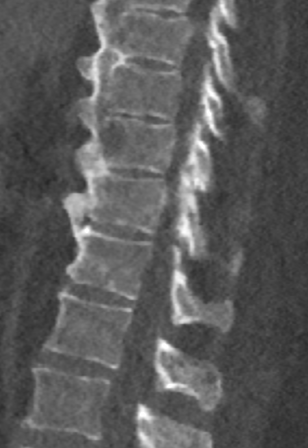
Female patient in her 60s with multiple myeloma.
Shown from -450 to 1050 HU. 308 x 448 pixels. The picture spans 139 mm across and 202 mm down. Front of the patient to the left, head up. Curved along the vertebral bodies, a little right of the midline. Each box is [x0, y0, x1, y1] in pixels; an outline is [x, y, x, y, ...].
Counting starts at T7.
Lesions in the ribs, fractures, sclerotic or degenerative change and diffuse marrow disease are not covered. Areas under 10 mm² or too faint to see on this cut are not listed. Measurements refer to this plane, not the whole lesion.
Spine CT, sagittal reformat, standard (polyenergetic) image; non-contrast, dual-layer spectral CT.
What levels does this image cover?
The image shows T7 to L2.
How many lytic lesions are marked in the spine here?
Six focal lytic lesions.
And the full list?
- Partly shown focal lytic lesion, at [105, 0, 126, 23].
- 6 x 3 mm focal lytic lesion, at [118, 31, 125, 43].
- 9 x 5 mm focal lytic lesion, at [97, 99, 109, 118].
- 14 x 12 mm focal lytic lesion, at [99, 122, 124, 152].
- 6 x 5 mm focal lytic lesion, at [204, 372, 215, 383].
- 6 x 5 mm focal lytic lesion, at [40, 375, 52, 385].